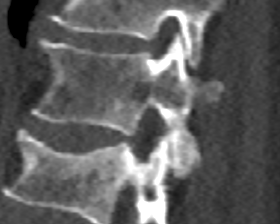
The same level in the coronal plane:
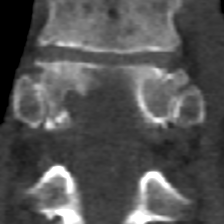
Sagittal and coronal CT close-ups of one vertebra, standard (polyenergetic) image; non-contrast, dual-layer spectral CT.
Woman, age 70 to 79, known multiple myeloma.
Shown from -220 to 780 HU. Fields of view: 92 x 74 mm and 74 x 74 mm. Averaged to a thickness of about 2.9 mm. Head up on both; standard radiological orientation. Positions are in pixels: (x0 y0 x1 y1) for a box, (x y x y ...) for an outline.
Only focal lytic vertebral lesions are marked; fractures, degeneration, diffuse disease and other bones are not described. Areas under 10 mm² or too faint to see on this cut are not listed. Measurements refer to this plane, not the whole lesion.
Thoracic and lumbar spine.
The pictures are centered on T12. Neighbors in view: T11 and L1.
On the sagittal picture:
- 6 x 4 mm focal lytic lesion, at (55 87 71 103).
- 6 x 5 mm focal lytic lesion, at (132 82 149 97).
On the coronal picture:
6 x 4 mm focal lytic lesion, at (64 90 77 105).
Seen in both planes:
The lesion at (132 82 149 97) (sagittal) is the one at (64 90 77 105) (coronal): 6 mm front to back, 4 mm side to side, 5 mm tall.